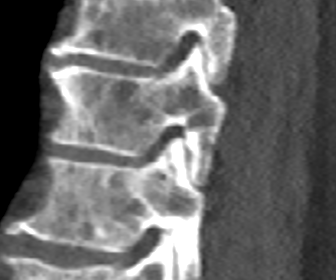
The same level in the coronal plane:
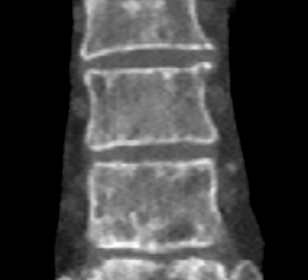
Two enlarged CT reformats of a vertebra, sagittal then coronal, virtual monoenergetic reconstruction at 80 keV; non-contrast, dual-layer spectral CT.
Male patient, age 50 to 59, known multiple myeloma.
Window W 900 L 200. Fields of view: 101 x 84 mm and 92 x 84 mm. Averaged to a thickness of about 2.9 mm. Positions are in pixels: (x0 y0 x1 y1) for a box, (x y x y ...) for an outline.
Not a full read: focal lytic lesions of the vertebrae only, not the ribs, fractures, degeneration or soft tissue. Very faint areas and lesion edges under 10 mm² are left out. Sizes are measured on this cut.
Thoracic spine.
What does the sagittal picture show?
Focal lytic lesion, 4 x 3 mm, at (93 31 103 43).
Focal lytic lesion, 11 x 8 mm, outline (137 32 143 32 157 42 166 40 169 43 157 59 138 59 134 49 144 40 136 34).
Focal lytic lesion, 7 x 6 mm, outline (122 80 131 82 136 87 124 103 119 102 114 96 114 85).
Focal lytic lesion, 6 x 4 mm, seen as 2 separate areas, of which the first was measured, (62 199 77 219) and (81 222 93 239).
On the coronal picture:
Focal lytic lesion, partly visible, outline (166 0 182 0 184 4 184 12 188 17 187 35 179 41 174 39 178 21 166 12).
Focal lytic lesion, 7 x 2 mm, at (94 75 102 98).
Focal lytic lesion, 11 x 6 mm, outline (179 74 189 74 193 78 191 85 181 95 183 98 196 100 193 108 175 95 178 88 175 77).
Focal lytic lesion, 10 x 6 mm, outline (182 220 188 221 193 228 191 235 176 241 163 240 162 231 170 224).
Focal lytic lesion, 9 x 6 mm, outline (193 170 206 171 207 180 201 188 186 194 181 184).
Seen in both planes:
Sagittal (114 80 136 103) matches coronal (94 75 102 98); AP 7 mm, transverse 2 mm, craniocaudal 7 mm.